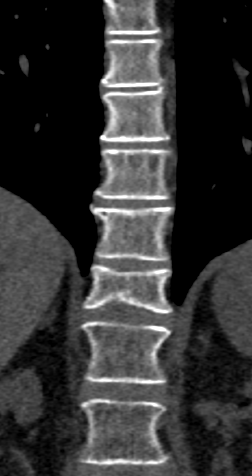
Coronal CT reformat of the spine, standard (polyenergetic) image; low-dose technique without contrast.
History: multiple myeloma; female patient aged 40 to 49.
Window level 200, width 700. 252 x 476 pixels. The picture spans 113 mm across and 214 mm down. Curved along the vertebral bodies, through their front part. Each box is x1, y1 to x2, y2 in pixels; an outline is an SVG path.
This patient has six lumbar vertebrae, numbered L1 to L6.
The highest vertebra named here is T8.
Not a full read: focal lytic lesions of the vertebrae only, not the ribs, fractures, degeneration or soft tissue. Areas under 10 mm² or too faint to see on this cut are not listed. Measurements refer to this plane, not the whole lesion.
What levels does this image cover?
Vertebrae in view: T8 to L3.
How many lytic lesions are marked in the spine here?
Three focal osteolytic lesions.
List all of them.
- 0.6 x 0.5 cm focal osteolytic lesion, at x1=129 y1=155 x2=139 y2=166.
- 0.7 x 0.4 cm focal osteolytic lesion, at x1=149 y1=157 x2=157 y2=172.
- 0.6 x 0.4 cm focal osteolytic lesion, at x1=124 y1=362 x2=132 y2=373.